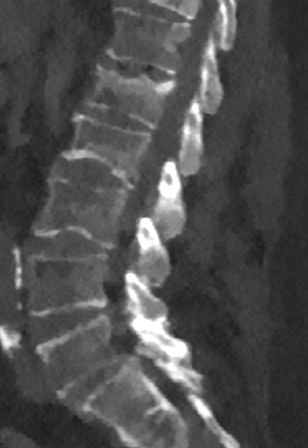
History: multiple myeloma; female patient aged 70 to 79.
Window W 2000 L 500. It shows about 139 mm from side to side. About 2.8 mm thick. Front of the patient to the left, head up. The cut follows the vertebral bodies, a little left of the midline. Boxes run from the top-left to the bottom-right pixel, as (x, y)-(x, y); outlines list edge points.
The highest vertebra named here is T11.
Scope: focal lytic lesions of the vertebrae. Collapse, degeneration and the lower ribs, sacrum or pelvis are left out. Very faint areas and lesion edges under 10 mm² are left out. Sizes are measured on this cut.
Spine CT, sagittal reformat, monoenergetic 40 keV image; low-dose technique without contrast.
The image shows T11 to L5.
Lesions:
| Finding | Size | Location |
|---|---|---|
| lytic lesion | 9 by 7 mm | (97, 89)-(116, 105) |